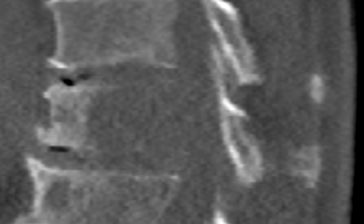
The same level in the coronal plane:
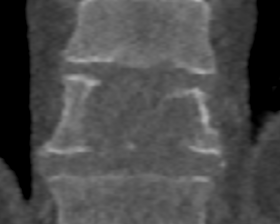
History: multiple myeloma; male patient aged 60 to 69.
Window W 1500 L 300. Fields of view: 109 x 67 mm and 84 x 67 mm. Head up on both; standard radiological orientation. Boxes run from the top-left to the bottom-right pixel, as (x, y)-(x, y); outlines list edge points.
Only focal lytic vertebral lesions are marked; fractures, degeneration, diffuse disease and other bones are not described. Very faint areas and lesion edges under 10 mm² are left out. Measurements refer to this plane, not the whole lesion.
Sagittal and coronal CT close-ups of one vertebra, conventional image; low-dose, no contrast.
Region: thoracic spine.
The pictures are centered on T11. Also in view: T10 and T12.
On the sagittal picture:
[{"label": "lytic lesion", "size": "27 by 20 mm", "location": "outline (146, 82) (159, 82) (167, 92) (162, 144) (156, 149) (98, 147) (87, 126) (90, 107) (98, 95)"},
{"label": "lytic lesion", "size": "8 by 6 mm", "location": "(46, 182)-(66, 207)"}]
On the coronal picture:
[{"label": "lytic lesion", "size": "36 by 21 mm", "location": "outline (102, 82) (161, 90) (165, 100) (184, 98) (197, 113) (192, 121) (198, 128) (190, 138) (174, 143) (161, 141) (141, 147) (125, 141) (118, 149) (96, 151) (85, 143) (81, 121) (92, 90)"},
{"label": "lytic lesion", "size": "7 by 5 mm", "location": "(176, 196)-(191, 217)"}]
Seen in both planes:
The lesion at (87, 82)-(168, 149) (sagittal) is the one at (81, 82)-(198, 151) (coronal): 24 mm front to back, 35 mm side to side, 21 mm tall.